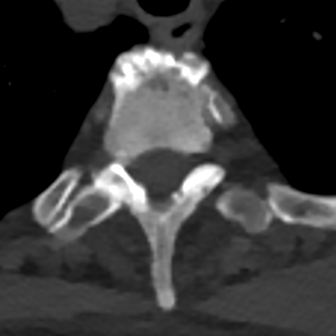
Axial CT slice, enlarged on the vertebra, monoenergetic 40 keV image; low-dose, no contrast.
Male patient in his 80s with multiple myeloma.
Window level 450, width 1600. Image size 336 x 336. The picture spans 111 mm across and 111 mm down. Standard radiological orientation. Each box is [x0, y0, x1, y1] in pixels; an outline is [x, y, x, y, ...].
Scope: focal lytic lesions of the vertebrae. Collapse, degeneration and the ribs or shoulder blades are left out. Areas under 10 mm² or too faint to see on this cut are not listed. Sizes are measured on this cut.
Thoracic spine.
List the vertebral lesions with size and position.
Focal lytic lesion, 7 x 5 mm, at [148, 76, 168, 90].
In all, one focal lytic lesion on this image.